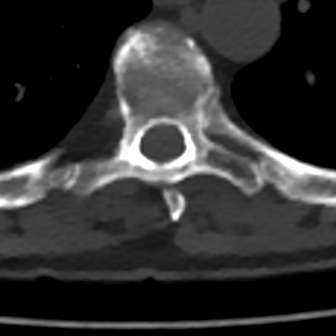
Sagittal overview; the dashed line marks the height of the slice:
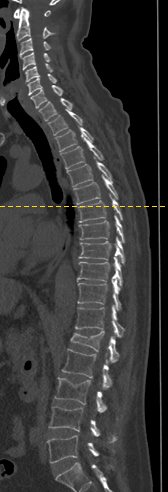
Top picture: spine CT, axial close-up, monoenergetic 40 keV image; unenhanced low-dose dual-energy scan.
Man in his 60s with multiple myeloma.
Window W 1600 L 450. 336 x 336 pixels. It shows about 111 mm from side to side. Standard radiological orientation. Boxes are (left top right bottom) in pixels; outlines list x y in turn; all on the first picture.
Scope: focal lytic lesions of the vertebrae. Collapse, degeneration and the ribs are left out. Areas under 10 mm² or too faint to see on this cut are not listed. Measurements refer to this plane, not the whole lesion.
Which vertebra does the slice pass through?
The slice cuts parts of T6 and T7.
T7 lies at (67 37 262 194).
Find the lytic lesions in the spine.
- Osteolytic lesion, 5 x 4 mm, at (126 93 138 106).